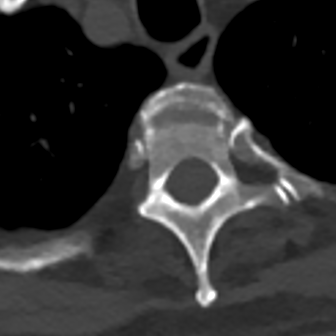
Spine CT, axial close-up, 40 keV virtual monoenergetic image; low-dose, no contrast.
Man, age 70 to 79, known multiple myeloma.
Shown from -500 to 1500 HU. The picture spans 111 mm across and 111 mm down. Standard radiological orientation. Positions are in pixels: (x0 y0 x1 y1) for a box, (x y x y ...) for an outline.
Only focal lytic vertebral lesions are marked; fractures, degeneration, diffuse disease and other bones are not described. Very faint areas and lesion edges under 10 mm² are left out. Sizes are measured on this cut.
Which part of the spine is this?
Region: thoracic spine.
The vertebra's cross-section is at (138 124 287 305).
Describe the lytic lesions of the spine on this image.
No lytic lesion was outlined on this cut.